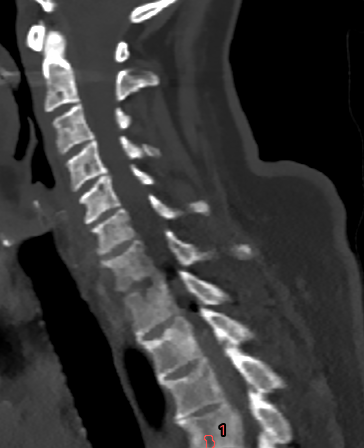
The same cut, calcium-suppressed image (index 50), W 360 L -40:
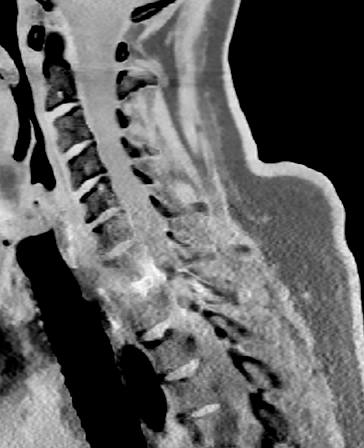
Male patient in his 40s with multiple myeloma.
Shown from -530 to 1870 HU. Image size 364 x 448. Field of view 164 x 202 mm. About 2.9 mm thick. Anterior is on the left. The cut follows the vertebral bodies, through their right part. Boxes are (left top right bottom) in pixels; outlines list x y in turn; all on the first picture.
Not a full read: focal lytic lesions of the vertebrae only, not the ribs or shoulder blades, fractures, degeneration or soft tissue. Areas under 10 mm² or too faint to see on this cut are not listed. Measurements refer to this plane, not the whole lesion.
First image: sagittal reconstruction of a spine CT, monoenergetic 40 keV image; unenhanced low-dose dual-energy scan.
Vertebrae in view: C1 to T4.
Levels:
C1: (27 22 128 62)
C2: (42 31 158 111)
C3: (53 104 129 152)
C4: (66 136 159 189)
C5: (79 165 152 223)
C6: (92 195 208 254)
C7: (102 231 248 290)
T1: (125 271 226 335)
T2: (141 309 247 379)
T3: (162 345 283 418)
T4: (179 392 291 447)
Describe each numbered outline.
1. Osteolytic lesion, partly shown, at (205 436 213 447).